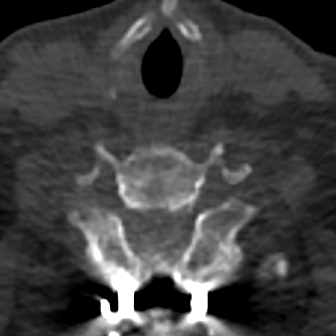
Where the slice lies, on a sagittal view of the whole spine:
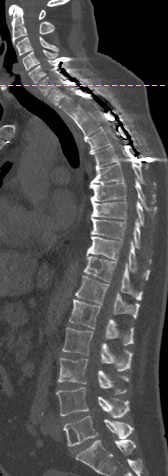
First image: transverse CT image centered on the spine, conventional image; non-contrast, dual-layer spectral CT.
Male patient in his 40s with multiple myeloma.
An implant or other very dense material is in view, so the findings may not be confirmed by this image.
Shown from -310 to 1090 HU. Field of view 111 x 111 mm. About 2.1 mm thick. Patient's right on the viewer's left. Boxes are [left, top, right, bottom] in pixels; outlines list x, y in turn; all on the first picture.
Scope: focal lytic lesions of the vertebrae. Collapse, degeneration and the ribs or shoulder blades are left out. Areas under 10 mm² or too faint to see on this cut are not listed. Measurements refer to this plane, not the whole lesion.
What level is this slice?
Levels in the slice: C6, C7 and T1.
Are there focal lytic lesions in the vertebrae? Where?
No lytic lesion is recorded on this cut.